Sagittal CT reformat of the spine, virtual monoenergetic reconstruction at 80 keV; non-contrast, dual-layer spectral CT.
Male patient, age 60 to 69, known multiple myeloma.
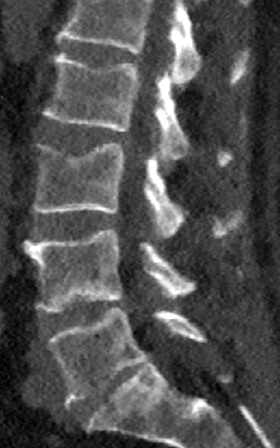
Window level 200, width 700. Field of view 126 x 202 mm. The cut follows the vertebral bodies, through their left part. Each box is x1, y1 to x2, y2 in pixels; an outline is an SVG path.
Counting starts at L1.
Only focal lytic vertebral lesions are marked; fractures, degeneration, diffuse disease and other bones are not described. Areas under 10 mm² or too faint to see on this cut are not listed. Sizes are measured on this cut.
Levels shown: L1 to L5.
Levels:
L1: x1=57 y1=0 x2=247 y2=85; L2: x1=44 y1=54 x2=230 y2=164; L3: x1=34 y1=144 x2=241 y2=236; L4: x1=23 y1=231 x2=193 y2=311; L5: x1=49 y1=308 x2=204 y2=400
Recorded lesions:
[{"label": "focal lytic lesion", "size": "12 by 10 mm", "location": "x1=47 y1=160 x2=68 y2=183"},
{"label": "focal lytic lesion", "size": "23 by 9 mm", "location": "x1=47 y1=244 x2=95 y2=265"},
{"label": "focal lytic lesion", "size": "7 by 6 mm", "location": "x1=123 y1=343 x2=135 y2=357"}]